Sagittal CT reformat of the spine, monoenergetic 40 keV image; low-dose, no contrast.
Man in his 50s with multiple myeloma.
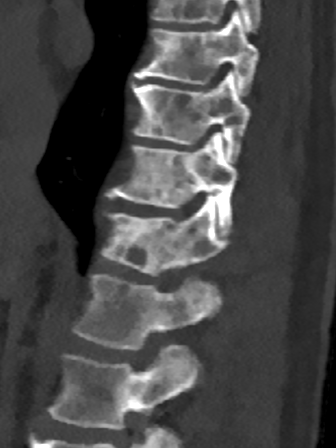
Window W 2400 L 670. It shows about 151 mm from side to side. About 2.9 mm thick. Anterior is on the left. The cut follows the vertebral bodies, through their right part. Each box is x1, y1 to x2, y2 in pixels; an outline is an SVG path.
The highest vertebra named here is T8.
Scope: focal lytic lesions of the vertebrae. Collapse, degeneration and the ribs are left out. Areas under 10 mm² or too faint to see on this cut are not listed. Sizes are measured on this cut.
Vertebrae in view: T8 to L3.
Spine lesions on this image:
Osteolytic lesion, partly visible, at x1=171 y1=0 x2=203 y2=18. 11 by 8 mm osteolytic lesion, at x1=189 y1=62 x2=212 y2=79. 7 by 6 mm osteolytic lesion, at x1=176 y1=94 x2=190 y2=109. Osteolytic lesion, 10 by 8 mm, at x1=126 y1=245 x2=146 y2=265. 5 by 4 mm osteolytic lesion, at x1=195 y1=241 x2=205 y2=249. Osteolytic lesion, 11 by 5 mm, at x1=89 y1=388 x2=112 y2=399.
In all, six osteolytic lesions on this image.